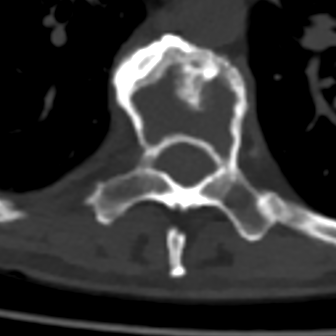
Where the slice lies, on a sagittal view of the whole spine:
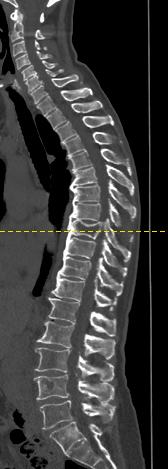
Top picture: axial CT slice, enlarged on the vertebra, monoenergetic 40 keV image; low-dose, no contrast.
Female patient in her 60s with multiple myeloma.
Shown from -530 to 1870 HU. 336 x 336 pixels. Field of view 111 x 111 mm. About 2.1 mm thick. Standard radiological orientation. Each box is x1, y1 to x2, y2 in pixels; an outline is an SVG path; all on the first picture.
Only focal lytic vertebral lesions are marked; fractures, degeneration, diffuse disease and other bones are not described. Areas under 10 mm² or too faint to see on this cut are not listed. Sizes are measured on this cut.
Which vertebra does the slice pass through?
The slice cuts parts of T8 and T9.
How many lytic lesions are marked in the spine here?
Two lytic lesions.
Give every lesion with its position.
37 x 26 mm lytic lesion, outline M171 68L177 72L174 95L191 110L201 106L202 89L212 79H219L234 94L227 125L231 141L226 154H220L208 139L191 133H166L157 141L146 138V123L132 97L139 89L163 78Z.
9 x 8 mm lytic lesion, at x1=225 y1=187 x2=251 y2=213.